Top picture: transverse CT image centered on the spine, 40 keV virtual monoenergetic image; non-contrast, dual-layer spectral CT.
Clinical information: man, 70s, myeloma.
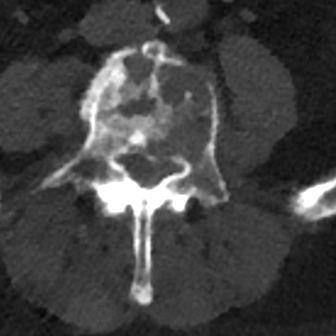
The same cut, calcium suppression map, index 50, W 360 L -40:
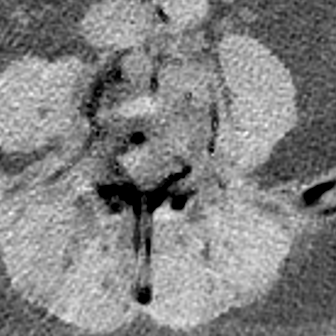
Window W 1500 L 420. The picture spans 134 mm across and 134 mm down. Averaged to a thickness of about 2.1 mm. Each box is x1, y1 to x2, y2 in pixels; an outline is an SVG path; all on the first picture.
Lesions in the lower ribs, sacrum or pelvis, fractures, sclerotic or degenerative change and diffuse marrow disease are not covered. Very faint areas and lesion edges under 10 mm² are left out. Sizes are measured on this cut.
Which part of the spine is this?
The slice lies in the lumbar spine.
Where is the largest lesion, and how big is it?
Osteolytic lesion, 28 by 17 mm, seen as 2 separate areas, of which the first was measured, outline M195 115L207 117L210 120L208 139L203 145L199 160L190 162L181 153L158 157L147 151L148 142L164 140L173 127L179 126L186 119H193Z and outline M165 64L181 66L199 74L205 80L210 103L200 108L192 98L191 92L187 90L177 105L167 104L160 93V86L164 81L158 78L160 67Z.
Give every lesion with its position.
Osteolytic lesion, 14 by 8 mm, at x1=72 y1=158 x2=105 y2=177.
Osteolytic lesion, 13 by 11 mm, at x1=124 y1=53 x2=152 y2=84.
Osteolytic lesion, 13 by 7 mm, at x1=124 y1=95 x2=154 y2=113.
Osteolytic lesion, 28 by 17 mm, seen as 2 separate areas, of which the first was measured, outline M195 115L207 117L210 120L208 139L203 145L199 160L190 162L181 153L158 157L147 151L148 142L164 140L173 127L179 126L186 119H193Z and outline M165 64L181 66L199 74L205 80L210 103L200 108L192 98L191 92L187 90L177 105L167 104L160 93V86L164 81L158 78L160 67Z.